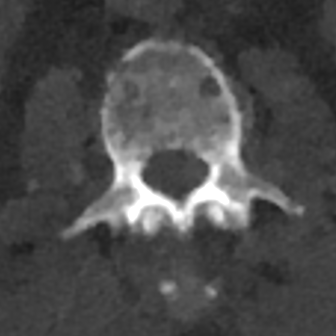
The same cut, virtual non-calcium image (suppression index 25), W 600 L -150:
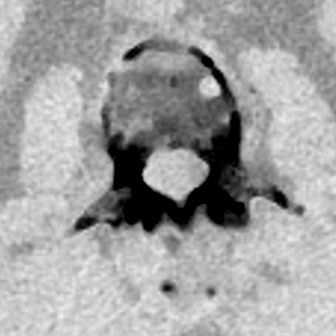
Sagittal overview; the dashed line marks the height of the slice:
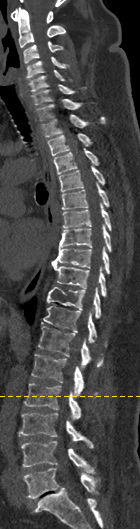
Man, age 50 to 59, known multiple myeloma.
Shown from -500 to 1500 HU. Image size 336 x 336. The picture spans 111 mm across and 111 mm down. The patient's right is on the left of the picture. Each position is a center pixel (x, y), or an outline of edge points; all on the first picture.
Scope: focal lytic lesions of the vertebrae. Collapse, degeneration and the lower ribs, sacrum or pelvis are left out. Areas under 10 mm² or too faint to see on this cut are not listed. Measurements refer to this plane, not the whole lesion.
First image: spine CT, axial close-up, 40 keV virtual monoenergetic image; non-contrast, dual-layer spectral CT.
The slice cuts parts of L1 and L2.
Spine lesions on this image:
[{"label": "osteolytic lesion", "size": "6 x 3 mm", "location": "center (104, 90)"},
{"label": "osteolytic lesion", "size": "8 x 6 mm", "location": "center (209, 85)"}]